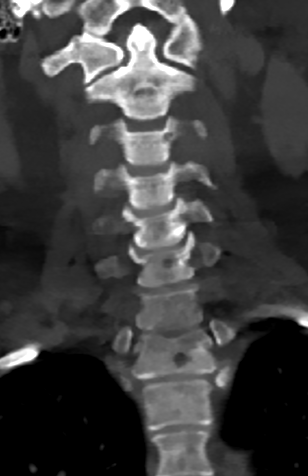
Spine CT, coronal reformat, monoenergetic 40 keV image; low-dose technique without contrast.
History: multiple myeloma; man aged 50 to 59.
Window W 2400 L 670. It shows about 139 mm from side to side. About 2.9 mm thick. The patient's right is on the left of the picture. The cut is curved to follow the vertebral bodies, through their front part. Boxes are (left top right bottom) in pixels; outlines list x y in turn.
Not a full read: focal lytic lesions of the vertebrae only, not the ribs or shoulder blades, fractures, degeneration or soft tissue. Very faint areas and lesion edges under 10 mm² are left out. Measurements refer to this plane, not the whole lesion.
The image shows C1 to T3.
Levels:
C1: (42 16 200 82); C2: (86 24 193 120); C3: (90 117 205 165); C4: (95 162 211 208); C5: (97 198 212 248); C6: (97 232 219 287); C7: (136 288 202 329); T1: (132 330 217 377); T2: (142 380 211 430); T3: (151 431 211 475)
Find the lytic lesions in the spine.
Lytic lesion, 0.9 x 0.6 cm, at (153 221 165 239).
Lytic lesion, 0.5 x 0.4 cm, at (163 259 171 267).
Lytic lesion, 0.7 x 0.6 cm, at (173 353 187 365).
Lytic lesion, 0.5 x 0.4 cm, at (177 459 185 468).